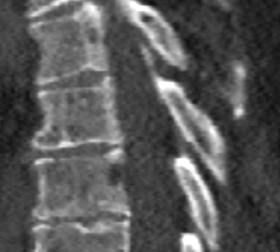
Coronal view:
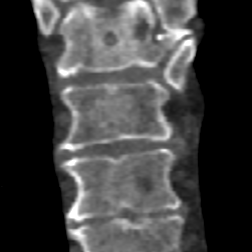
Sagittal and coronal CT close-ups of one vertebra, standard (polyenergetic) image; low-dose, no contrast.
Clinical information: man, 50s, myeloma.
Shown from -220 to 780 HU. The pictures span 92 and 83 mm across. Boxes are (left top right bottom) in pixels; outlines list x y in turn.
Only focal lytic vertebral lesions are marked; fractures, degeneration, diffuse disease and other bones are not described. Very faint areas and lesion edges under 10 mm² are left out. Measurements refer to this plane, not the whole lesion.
Thoracic spine.
The pictures are centered on T5. Also in view: T3, T4, T6 and T7.
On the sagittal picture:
Focal osteolytic lesion, 9 x 4 mm, in 2 parts (size of the first), (81 91 100 114) and (68 126 83 136). 5 x 3 mm focal osteolytic lesion, at (109 168 119 183).
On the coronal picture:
Focal osteolytic lesion, 9 x 5 mm, at (134 12 148 37). 15 x 8 mm focal osteolytic lesion, outline (134 87 154 91 152 98 145 102 154 111 154 119 145 125 146 130 138 129 146 118 134 106 135 100 129 91). 6 x 5 mm focal osteolytic lesion, at (137 177 151 193).